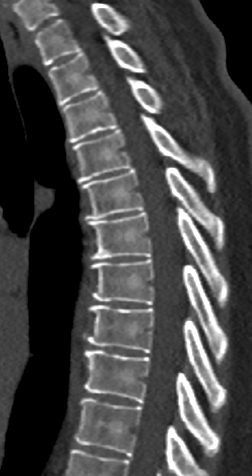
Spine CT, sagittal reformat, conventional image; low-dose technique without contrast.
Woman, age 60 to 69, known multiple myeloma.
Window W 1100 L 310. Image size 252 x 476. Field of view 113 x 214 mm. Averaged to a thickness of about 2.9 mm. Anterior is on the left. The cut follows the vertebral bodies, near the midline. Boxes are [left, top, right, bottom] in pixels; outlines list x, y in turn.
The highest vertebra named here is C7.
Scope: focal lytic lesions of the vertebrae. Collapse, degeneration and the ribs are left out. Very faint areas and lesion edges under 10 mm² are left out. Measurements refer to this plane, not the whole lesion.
The image shows C7 to T11.
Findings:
No lytic lesion was outlined on this cut.